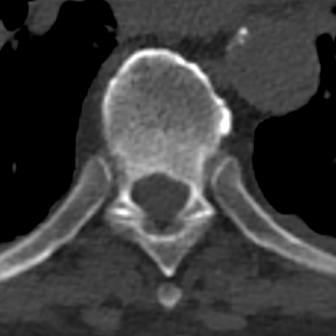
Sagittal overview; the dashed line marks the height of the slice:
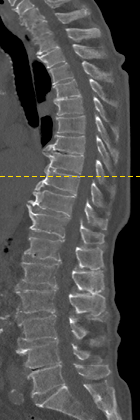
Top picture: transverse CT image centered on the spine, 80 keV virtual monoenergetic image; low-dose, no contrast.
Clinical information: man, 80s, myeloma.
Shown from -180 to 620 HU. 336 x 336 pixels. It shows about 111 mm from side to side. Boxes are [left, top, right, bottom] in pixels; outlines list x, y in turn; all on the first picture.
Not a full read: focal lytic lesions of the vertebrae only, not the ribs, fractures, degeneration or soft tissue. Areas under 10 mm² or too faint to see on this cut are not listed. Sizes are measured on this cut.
The slice cuts parts of T7, T8 and T9.
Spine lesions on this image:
No focal lytic lesion is marked on this image.